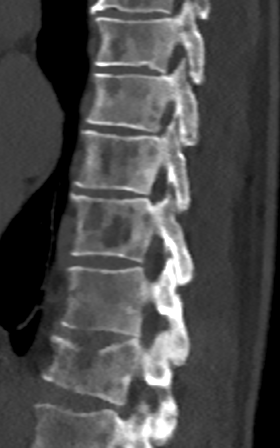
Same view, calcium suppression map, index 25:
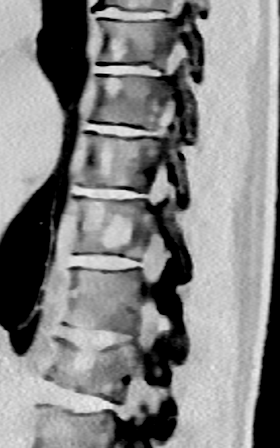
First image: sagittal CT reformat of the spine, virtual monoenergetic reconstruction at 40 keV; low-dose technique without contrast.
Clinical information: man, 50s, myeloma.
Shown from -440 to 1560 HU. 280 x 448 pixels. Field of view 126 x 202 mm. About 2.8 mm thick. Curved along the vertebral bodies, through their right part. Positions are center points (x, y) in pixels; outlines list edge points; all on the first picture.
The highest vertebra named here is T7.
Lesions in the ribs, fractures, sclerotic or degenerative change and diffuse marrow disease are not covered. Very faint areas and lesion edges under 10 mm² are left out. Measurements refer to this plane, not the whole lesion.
The image shows T7 to L2.
Lesions:
Partly shown lytic lesion, at center (134, 2). 1.0 x 0.6 cm lytic lesion, at center (118, 48). Lytic lesion, 0.9 x 0.6 cm, at center (112, 87). 1.5 x 0.5 cm lytic lesion, at center (105, 158). 1.6 x 1.2 cm lytic lesion, in 2 parts (size of the first), center (115, 230) and center (93, 215). Lytic lesion, 1.3 x 0.9 cm, at center (85, 362). Lytic lesion, 0.7 x 0.6 cm, at center (127, 353). 1.3 x 0.9 cm lytic lesion, at center (62, 434).
Total: eight lytic lesions.